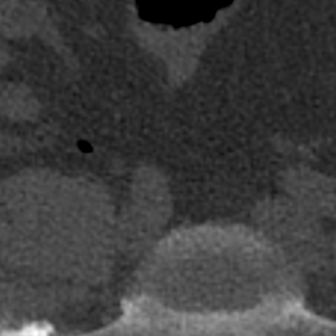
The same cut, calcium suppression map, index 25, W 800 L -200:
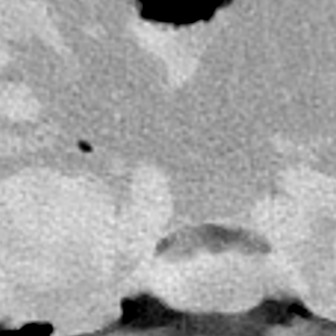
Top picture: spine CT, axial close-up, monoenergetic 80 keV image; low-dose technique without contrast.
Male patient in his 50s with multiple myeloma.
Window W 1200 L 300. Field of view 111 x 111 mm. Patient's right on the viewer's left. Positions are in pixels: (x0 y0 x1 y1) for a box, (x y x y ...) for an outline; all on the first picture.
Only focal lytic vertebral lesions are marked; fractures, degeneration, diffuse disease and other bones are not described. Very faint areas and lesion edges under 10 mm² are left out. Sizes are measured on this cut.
The slice lies in the lumbar spine.
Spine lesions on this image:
No lytic lesion is recorded on this cut.